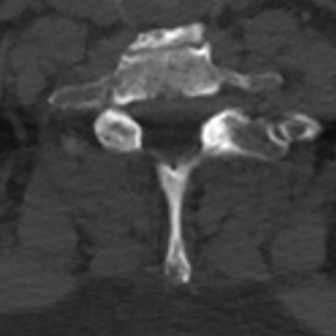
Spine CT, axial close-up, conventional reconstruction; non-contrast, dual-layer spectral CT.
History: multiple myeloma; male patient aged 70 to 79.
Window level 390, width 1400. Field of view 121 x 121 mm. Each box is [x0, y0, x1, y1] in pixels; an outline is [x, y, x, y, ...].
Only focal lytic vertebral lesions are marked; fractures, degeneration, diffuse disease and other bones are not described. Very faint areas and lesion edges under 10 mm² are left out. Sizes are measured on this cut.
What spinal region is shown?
Cervical and thoracic spine.
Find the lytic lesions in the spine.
No focal lytic lesion is marked on this image.